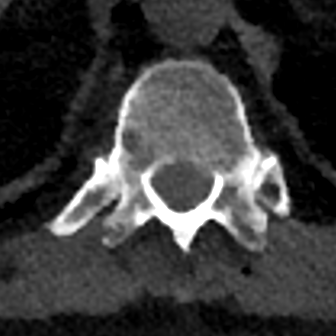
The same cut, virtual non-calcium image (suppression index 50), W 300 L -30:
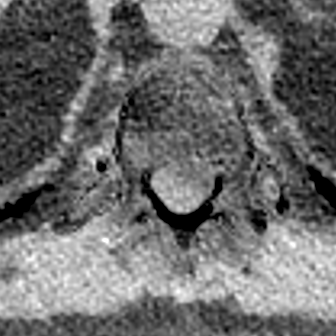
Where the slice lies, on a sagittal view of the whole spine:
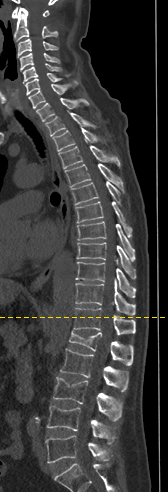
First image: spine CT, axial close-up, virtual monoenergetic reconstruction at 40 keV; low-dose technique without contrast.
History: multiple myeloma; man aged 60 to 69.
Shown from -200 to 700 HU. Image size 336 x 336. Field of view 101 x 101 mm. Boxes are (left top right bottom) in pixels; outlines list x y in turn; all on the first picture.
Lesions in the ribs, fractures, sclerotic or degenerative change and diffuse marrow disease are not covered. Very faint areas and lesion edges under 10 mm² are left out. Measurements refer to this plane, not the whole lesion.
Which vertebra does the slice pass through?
Level: T12.
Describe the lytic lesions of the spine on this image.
- Focal osteolytic lesion, 7 x 6 mm, at (122 129 140 152).
- Focal osteolytic lesion, 7 x 4 mm, at (219 187 236 205).